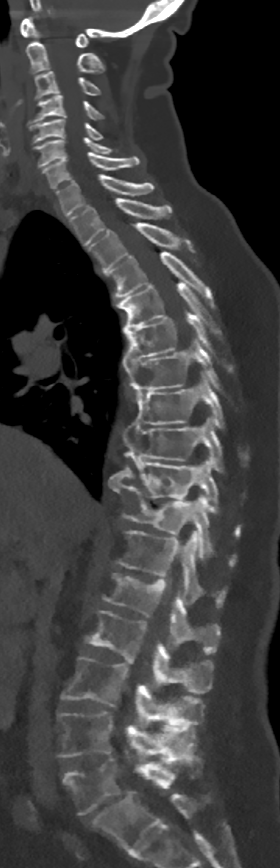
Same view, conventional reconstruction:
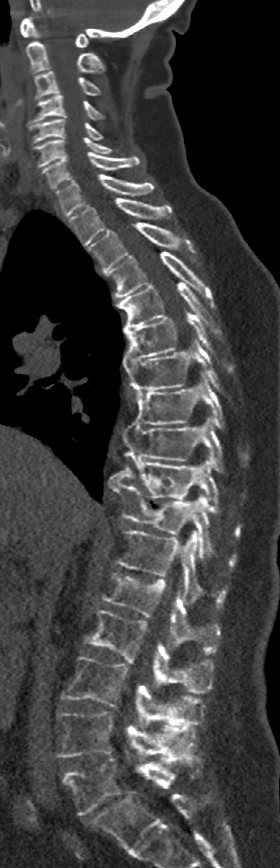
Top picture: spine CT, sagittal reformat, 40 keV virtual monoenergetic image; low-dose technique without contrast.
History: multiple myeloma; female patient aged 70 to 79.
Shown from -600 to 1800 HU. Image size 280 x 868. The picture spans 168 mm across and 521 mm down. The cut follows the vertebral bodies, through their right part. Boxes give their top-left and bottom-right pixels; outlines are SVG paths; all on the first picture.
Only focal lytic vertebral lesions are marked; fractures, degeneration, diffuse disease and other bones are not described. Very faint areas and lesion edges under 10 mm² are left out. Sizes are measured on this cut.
The image shows C1 to L5.
Recorded lesions:
- Focal osteolytic lesion, 6 by 4 mm, at x1=40 y1=80 x2=47 y2=88.
- Focal osteolytic lesion, 9 by 6 mm, at x1=139 y1=308 x2=152 y2=318.
- Focal osteolytic lesion, 13 by 11 mm, at x1=134 y1=367 x2=153 y2=385.
- Focal osteolytic lesion, 6 by 4 mm, at x1=172 y1=395 x2=179 y2=403.
- Focal osteolytic lesion, 9 by 6 mm, seen as 2 separate areas, of which the first was measured, x1=140 y1=435 x2=149 y2=448 and x1=128 y1=429 x2=135 y2=441.